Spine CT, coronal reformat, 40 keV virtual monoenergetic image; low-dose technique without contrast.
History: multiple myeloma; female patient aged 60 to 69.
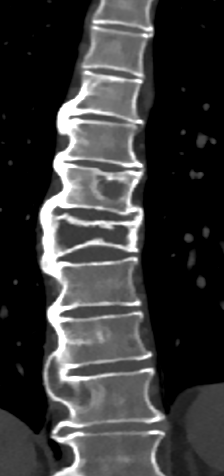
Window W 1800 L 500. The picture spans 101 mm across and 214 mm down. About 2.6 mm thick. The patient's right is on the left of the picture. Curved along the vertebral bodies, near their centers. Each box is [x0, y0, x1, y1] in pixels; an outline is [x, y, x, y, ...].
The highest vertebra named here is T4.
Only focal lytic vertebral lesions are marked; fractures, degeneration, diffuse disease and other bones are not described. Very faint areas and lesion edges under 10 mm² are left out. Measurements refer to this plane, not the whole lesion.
The image shows T4 to L1.
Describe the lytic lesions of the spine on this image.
13 x 9 mm focal osteolytic lesion, at [99, 176, 123, 199]. Focal osteolytic lesion, 32 x 12 mm, at [56, 220, 127, 247]. 26 x 12 mm focal osteolytic lesion, outline [52, 360, 56, 362, 55, 366, 57, 370, 55, 373, 59, 382, 66, 382, 76, 390, 81, 388, 80, 382, 82, 382, 88, 389, 90, 397, 87, 404, 80, 406, 79, 404, 81, 402, 77, 397, 61, 397, 52, 390, 52, 384, 48, 379, 48, 369].
Summary: three focal osteolytic lesions. The largest measures 32 x 12 mm.